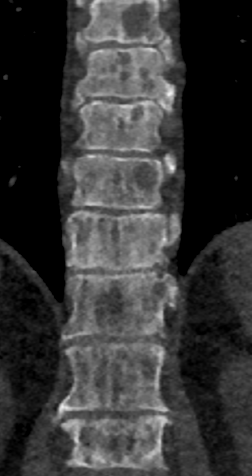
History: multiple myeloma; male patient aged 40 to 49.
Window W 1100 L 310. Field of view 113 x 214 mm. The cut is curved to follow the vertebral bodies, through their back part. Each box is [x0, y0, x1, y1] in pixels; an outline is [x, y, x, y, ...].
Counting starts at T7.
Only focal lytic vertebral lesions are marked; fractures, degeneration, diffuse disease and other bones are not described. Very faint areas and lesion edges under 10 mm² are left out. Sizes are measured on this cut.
Coronal CT reformat of the spine, conventional reconstruction; unenhanced low-dose dual-energy scan.
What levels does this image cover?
Levels shown: T7 to L2.
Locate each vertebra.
T7: [85, 0, 162, 43]
T8: [81, 47, 163, 97]
T9: [77, 101, 160, 151]
T10: [72, 155, 162, 207]
T11: [68, 211, 167, 268]
T12: [61, 273, 173, 338]
L1: [57, 343, 167, 415]
L2: [61, 415, 169, 468]
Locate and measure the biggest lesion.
16 by 12 mm lytic lesion, at [122, 4, 149, 35].
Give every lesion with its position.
- 16 by 12 mm lytic lesion, at [122, 4, 149, 35].
- 10 by 6 mm lytic lesion, in 2 parts (size of the first), [140, 69, 154, 90] and [120, 53, 130, 64].
- 6 by 5 mm lytic lesion, at [131, 108, 143, 119].
- 13 by 10 mm lytic lesion, in 2 parts (size of the first), [133, 163, 156, 190] and [113, 172, 121, 183].
- 13 by 7 mm lytic lesion, at [73, 218, 88, 245].
- 6 by 4 mm lytic lesion, at [148, 241, 156, 253].
- 7 by 6 mm lytic lesion, at [152, 283, 164, 296].
- 7 by 6 mm lytic lesion, at [94, 375, 106, 390].
- 8 by 5 mm lytic lesion, at [79, 430, 91, 446].